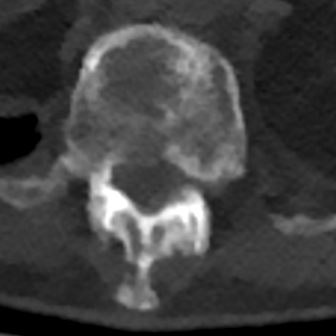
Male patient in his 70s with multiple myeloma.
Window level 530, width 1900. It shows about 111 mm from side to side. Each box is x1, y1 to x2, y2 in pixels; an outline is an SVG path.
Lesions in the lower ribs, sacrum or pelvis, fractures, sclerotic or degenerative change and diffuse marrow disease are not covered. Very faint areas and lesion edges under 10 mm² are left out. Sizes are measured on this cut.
Axial CT of the spine, zoomed in, monoenergetic 40 keV image; unenhanced low-dose dual-energy scan.
Region: thoracic and lumbar spine.
The vertebra's cross-section is at x1=64 y1=24 x2=247 y2=310.
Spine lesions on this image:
| Label | Size on this cut | Position |
|---|---|---|
| lytic lesion | 0.6 x 0.4 cm | x1=73 y1=122 x2=89 y2=138 |
| lytic lesion | 0.6 x 0.5 cm | x1=109 y1=125 x2=126 y2=139 |
| lytic lesion | 0.9 x 0.5 cm | x1=198 y1=134 x2=214 y2=161 |